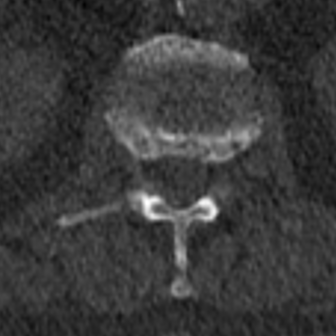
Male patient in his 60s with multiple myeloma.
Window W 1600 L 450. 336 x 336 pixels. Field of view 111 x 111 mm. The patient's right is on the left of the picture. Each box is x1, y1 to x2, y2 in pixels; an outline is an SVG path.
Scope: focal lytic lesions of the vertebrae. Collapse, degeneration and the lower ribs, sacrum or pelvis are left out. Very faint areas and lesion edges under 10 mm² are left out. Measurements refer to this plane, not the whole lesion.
Transverse CT image centered on the spine, standard (polyenergetic) image; unenhanced low-dose dual-energy scan.
The slice lies in the lumbar spine.
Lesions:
No lytic lesion was outlined on this cut.